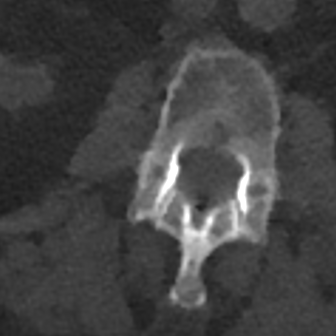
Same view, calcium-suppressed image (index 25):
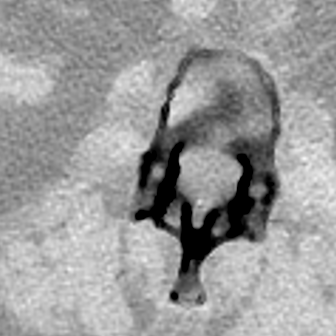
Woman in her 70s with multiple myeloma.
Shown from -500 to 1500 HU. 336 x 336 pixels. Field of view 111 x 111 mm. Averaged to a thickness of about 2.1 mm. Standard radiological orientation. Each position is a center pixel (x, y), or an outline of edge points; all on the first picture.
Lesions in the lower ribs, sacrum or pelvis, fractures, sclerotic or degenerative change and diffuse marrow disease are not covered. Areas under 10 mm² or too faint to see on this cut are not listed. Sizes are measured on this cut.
Top picture: transverse CT image centered on the spine, 40 keV virtual monoenergetic image; non-contrast, dual-layer spectral CT.
Lumbar spine.
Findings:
No lytic lesion was outlined on this cut.